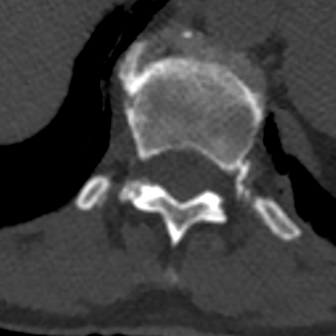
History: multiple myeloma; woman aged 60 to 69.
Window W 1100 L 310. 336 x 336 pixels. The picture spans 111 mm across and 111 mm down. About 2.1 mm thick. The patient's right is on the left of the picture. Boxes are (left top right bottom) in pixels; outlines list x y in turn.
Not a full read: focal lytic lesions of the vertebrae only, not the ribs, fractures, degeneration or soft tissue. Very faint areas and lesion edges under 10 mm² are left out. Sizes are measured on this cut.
Axial CT slice, enlarged on the vertebra, 80 keV virtual monoenergetic image; low-dose, no contrast.
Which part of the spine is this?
Thoracic spine.
Vertebra: (118 43 262 243).
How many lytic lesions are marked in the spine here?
No lytic lesion is recorded on this cut.